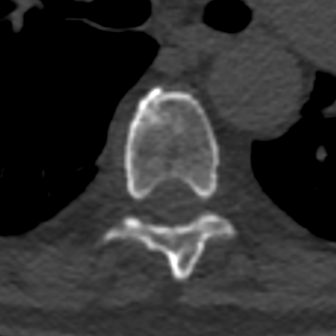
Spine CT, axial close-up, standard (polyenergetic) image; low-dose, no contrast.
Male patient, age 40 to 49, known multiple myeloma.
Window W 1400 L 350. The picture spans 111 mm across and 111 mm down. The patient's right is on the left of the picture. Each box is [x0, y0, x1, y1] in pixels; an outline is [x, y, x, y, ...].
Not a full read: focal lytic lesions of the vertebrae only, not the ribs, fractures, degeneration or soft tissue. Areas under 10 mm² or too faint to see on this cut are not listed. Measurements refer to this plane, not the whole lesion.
Region: thoracic spine.
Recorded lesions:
No focal lytic lesion is marked on this image.